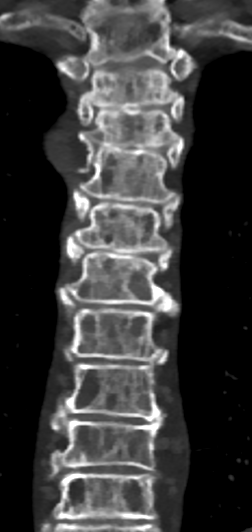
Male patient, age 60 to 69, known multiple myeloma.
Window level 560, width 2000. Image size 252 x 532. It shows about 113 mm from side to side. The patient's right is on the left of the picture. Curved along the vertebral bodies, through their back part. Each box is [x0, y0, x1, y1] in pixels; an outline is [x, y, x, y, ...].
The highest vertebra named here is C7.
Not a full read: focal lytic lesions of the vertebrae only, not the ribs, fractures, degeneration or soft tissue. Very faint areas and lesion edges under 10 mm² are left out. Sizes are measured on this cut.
Coronal CT reformat of the spine, 40 keV virtual monoenergetic image; low-dose technique without contrast.
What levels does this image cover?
Levels shown: C7 to T11.
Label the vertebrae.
C7: [91, 0, 164, 13]
T1: [85, 9, 172, 64]
T2: [91, 69, 173, 108]
T3: [92, 109, 175, 146]
T4: [82, 147, 170, 203]
T5: [78, 203, 166, 251]
T6: [69, 253, 172, 305]
T7: [71, 309, 158, 360]
T8: [65, 364, 159, 419]
T9: [61, 420, 159, 469]
T10: [52, 473, 155, 518]
T11: [54, 524, 159, 531]
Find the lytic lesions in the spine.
7 mm lytic lesion, at [96, 25, 109, 38].
20 mm lytic lesion, outline [154, 23, 159, 25, 159, 33, 155, 40, 153, 41, 150, 38, 127, 51, 122, 49, 128, 40, 137, 39, 144, 29].
10 mm lytic lesion, at [123, 116, 143, 134].
11 mm lytic lesion, in 2 parts (size of the first), [102, 168, 113, 191] and [106, 156, 116, 166].
4 mm lytic lesion, at [104, 235, 112, 241].
10 mm lytic lesion, at [135, 215, 153, 235].
6 mm lytic lesion, at [78, 284, 88, 296].
6 mm lytic lesion, at [104, 259, 114, 271].
7 mm lytic lesion, at [130, 272, 142, 284].
10 mm lytic lesion, in 2 parts (size of the first), [130, 317, 144, 336] and [82, 316, 94, 332].
19 mm lytic lesion, in 3 parts (size of the first), [76, 370, 101, 408], [106, 394, 116, 408] and [139, 379, 147, 389].
17 mm lytic lesion, in 3 parts (size of the first), [72, 426, 100, 456], [128, 431, 144, 457] and [103, 429, 114, 448].
15 mm lytic lesion, in 2 parts (size of the first), [123, 481, 144, 511] and [65, 479, 85, 509].
5 mm lytic lesion, at [102, 481, 107, 492].